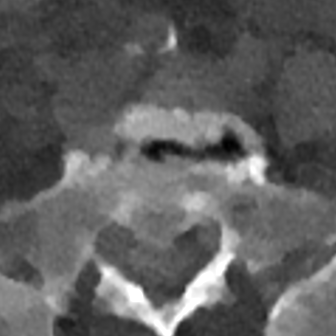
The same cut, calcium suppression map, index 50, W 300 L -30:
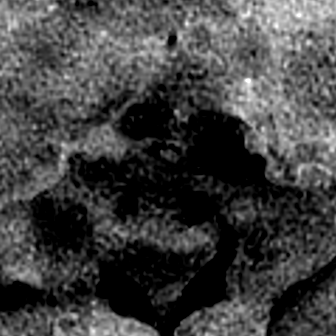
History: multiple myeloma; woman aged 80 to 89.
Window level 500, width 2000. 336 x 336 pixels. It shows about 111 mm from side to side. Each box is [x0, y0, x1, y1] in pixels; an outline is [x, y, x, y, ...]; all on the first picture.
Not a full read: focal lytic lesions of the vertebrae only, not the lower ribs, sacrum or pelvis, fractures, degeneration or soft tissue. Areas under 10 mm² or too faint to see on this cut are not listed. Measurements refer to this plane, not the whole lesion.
Top picture: axial CT of the spine, zoomed in, monoenergetic 40 keV image; non-contrast, dual-layer spectral CT.
Region: lumbar spine.
The vertebra's cross-section is at [124, 110, 225, 143].
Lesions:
No lytic lesion was outlined on this cut.